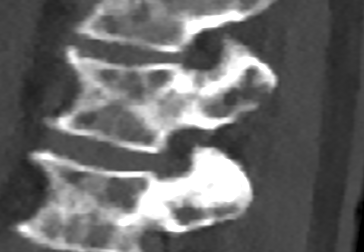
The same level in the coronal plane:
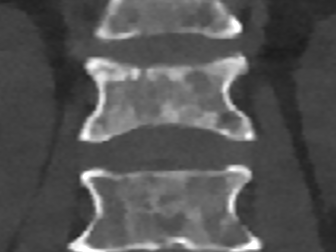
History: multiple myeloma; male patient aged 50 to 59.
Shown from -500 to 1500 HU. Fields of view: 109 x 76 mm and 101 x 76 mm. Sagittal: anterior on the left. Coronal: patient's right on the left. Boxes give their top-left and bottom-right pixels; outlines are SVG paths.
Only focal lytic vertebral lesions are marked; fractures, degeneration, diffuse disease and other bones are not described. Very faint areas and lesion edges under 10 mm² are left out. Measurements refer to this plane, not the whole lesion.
Two enlarged CT reformats of a vertebra, sagittal then coronal, 40 keV virtual monoenergetic image; low-dose technique without contrast.
Region: thoracic and lumbar spine.
Centered on L1. Neighbors in view: T12 and L2.
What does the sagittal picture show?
7 x 4 mm osteolytic lesion, at x1=100 y1=15 x2=118 y2=32. 6 x 4 mm osteolytic lesion, at x1=78 y1=112 x2=96 y2=124. 8 x 6 mm osteolytic lesion, seen as 3 separate areas, of which the first was measured, outline M130 74L135 75L134 83L140 84L149 92L140 100L129 97L124 82Z, x1=148 y1=70 x2=166 y2=86 and x1=101 y1=69 x2=118 y2=78. Osteolytic lesion, 16 x 9 mm, seen as 3 separate areas, of which the first was measured, x1=97 y1=177 x2=144 y2=208, x1=85 y1=223 x2=113 y2=246 and x1=62 y1=171 x2=83 y2=182.
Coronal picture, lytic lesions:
9 x 7 mm osteolytic lesion, at x1=184 y1=3 x2=212 y2=26. 8 x 6 mm osteolytic lesion, at x1=186 y1=71 x2=209 y2=94. Osteolytic lesion, 6 x 3 mm, at x1=217 y1=113 x2=234 y2=124. Osteolytic lesion, 22 x 11 mm, seen as 2 separate areas, of which the first was measured, x1=90 y1=177 x2=127 y2=248 and x1=204 y1=211 x2=247 y2=246. Osteolytic lesion, 8 x 5 mm, at x1=156 y1=215 x2=181 y2=232.
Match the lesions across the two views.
Sagittal x1=100 y1=15 x2=118 y2=32 matches coronal x1=184 y1=3 x2=212 y2=26; AP 6 mm, transverse 8 mm, craniocaudal 7 mm.
The lesion at x1=78 y1=112 x2=96 y2=124 (sagittal) is the one at x1=217 y1=113 x2=234 y2=124 (coronal): 6 mm front to back, 5 mm side to side, 4 mm tall.